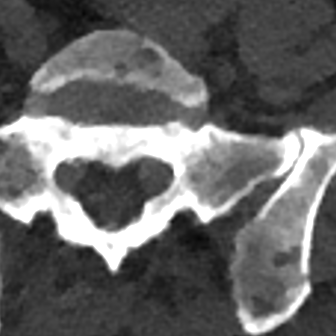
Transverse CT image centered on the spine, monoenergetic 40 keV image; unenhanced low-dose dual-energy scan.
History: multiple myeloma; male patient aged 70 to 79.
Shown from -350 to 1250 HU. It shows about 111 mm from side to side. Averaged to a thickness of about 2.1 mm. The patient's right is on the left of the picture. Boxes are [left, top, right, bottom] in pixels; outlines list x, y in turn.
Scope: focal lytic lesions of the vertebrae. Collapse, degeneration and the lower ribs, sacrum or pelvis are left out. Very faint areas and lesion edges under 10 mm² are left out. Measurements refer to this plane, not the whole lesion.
Region: lumbar spine.
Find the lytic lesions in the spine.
No lytic lesion was outlined on this cut.